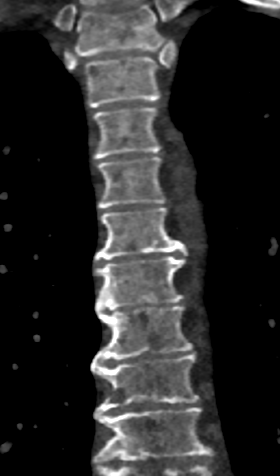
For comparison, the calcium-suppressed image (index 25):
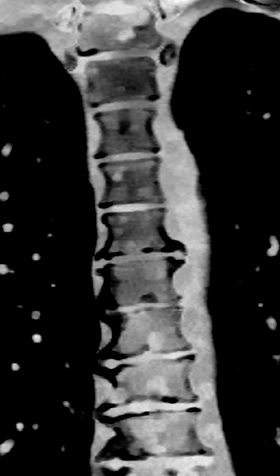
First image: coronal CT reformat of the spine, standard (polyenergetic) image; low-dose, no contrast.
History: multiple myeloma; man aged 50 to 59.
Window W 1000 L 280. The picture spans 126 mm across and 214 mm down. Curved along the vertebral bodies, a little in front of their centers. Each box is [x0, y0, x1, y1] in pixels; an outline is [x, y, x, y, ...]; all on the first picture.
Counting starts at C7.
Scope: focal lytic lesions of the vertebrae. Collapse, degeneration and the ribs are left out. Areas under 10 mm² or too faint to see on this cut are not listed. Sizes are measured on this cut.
The image shows C7 to T10.
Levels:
C7: [80, 0, 137, 5]
T1: [75, 5, 163, 55]
T2: [84, 57, 159, 107]
T3: [93, 107, 159, 157]
T4: [97, 157, 165, 207]
T5: [95, 208, 185, 259]
T6: [95, 258, 185, 308]
T7: [95, 307, 191, 359]
T8: [92, 355, 198, 410]
T9: [95, 408, 212, 460]
T10: [97, 466, 211, 475]
Recorded lesions:
5 x 3 mm focal lytic lesion, at [88, 67, 98, 74]. Focal lytic lesion, 4 x 3 mm, at [121, 137, 128, 145]. 7 x 4 mm focal lytic lesion, at [113, 169, 123, 181]. Focal lytic lesion, 5 x 4 mm, at [126, 242, 136, 250]. 8 x 6 mm focal lytic lesion, seen as 2 separate areas, of which the first was measured, [147, 333, 163, 349] and [137, 311, 148, 325]. Focal lytic lesion, 8 x 6 mm, at [110, 388, 126, 402]. 9 x 5 mm focal lytic lesion, at [145, 420, 163, 431]. 8 x 4 mm focal lytic lesion, at [151, 445, 167, 454]. Partly visible focal lytic lesion, at [180, 472, 197, 475].
Total: nine focal lytic lesions.